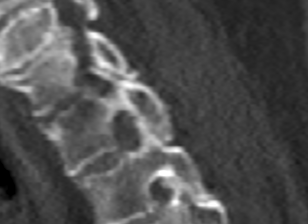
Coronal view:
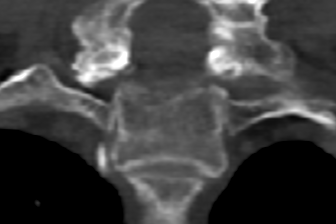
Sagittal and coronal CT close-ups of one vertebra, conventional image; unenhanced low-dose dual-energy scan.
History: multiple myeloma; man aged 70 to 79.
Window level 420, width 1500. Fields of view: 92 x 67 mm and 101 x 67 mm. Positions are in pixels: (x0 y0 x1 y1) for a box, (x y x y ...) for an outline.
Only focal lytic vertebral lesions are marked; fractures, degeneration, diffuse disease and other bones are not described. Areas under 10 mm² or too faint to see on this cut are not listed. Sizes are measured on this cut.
Cervical and thoracic spine.
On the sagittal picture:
| Label | Size on this cut | Position |
|---|---|---|
| focal lytic lesion | 12 x 8 mm | outline (83 100 90 101 93 105 92 111 82 121 83 132 66 131 58 120 64 116 72 116) |
| focal lytic lesion | 5 x 3 mm | (78 147 93 157) |
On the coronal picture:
| Label | Size on this cut | Position |
|---|---|---|
| focal lytic lesion | 10 x 6 mm | (195 104 214 135) |
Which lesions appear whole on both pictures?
The lesion at (58 100 93 133) (sagittal) is the one at (195 104 214 135) (coronal): 11 mm front to back, 6 mm side to side, 10 mm tall.